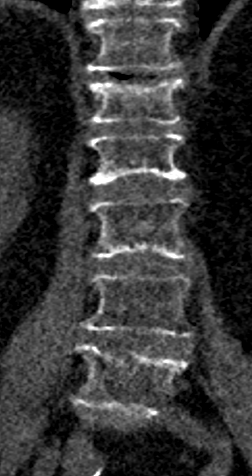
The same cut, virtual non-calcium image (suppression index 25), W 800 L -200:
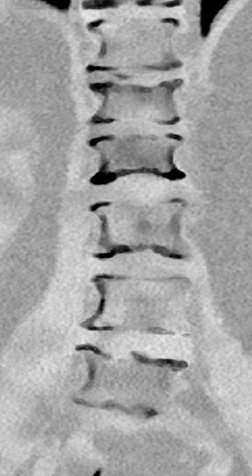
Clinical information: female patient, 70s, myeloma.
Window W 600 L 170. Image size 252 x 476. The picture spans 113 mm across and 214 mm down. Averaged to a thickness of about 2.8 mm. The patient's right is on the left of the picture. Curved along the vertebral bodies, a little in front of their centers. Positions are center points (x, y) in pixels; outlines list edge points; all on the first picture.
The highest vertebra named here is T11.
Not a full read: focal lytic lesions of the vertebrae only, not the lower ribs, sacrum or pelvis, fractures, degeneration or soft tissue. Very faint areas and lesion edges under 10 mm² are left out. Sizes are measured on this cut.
Top picture: coronal CT reformat of the spine, conventional image; low-dose technique without contrast.
Vertebrae in view: T11 to L5.
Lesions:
Focal osteolytic lesion, 0.8 x 0.4 cm, at center (158, 113).
Focal osteolytic lesion, 0.5 x 0.4 cm, at center (110, 312).
Focal osteolytic lesion, 0.5 x 0.3 cm, at center (180, 328).